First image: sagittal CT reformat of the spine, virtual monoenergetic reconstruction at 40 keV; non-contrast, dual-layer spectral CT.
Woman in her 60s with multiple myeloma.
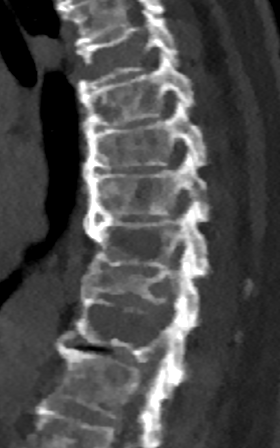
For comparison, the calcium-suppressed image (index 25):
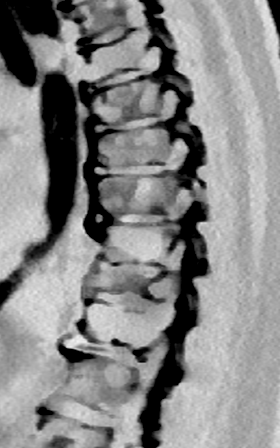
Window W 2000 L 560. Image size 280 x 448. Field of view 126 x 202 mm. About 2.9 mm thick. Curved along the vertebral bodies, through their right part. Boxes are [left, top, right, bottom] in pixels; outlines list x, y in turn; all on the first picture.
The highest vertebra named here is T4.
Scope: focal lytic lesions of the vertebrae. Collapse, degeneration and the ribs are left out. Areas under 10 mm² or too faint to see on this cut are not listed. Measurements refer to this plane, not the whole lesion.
Vertebrae in view: T4 to L1.
Lesions:
- 1.0 x 0.5 cm lytic lesion, at [81, 6, 92, 27].
- Partly shown lytic lesion, at [107, 0, 117, 8].
- 3.4 x 1.4 cm lytic lesion, outline [135, 34, 145, 37, 145, 41, 141, 44, 143, 48, 141, 56, 135, 66, 116, 66, 95, 79, 81, 76, 83, 68, 94, 62, 94, 53, 97, 50, 125, 42].
- 1.3 x 0.8 cm lytic lesion, at [95, 100, 121, 121].
- 1.1 x 0.7 cm lytic lesion, at [139, 86, 155, 107].
- 1.0 x 0.7 cm lytic lesion, at [134, 130, 156, 145].
- 0.9 x 0.6 cm lytic lesion, at [103, 196, 122, 209].
- 1.3 x 0.7 cm lytic lesion, at [135, 178, 151, 205].
- 2.4 x 1.4 cm lytic lesion, outline [116, 227, 122, 227, 126, 231, 139, 229, 158, 231, 160, 253, 154, 258, 140, 260, 137, 257, 132, 257, 119, 247, 111, 245, 109, 239].
- 0.6 x 0.3 cm lytic lesion, at [98, 275, 108, 284].
- 0.7 x 0.5 cm lytic lesion, at [148, 283, 162, 295].
- 3.0 x 1.6 cm lytic lesion, outline [94, 304, 120, 307, 125, 313, 135, 312, 140, 315, 141, 331, 138, 338, 144, 344, 136, 347, 132, 342, 117, 338, 101, 339, 98, 332, 90, 325, 88, 308].
- 1.2 x 0.7 cm lytic lesion, at [105, 366, 130, 381].
- Partly shown lytic lesion, in 2 parts, outline [53, 419, 56, 419, 62, 427, 58, 432, 52, 435, 51, 439, 42, 438, 41, 447, 37, 447, 36, 432, 43, 430] and [73, 432, 82, 447].